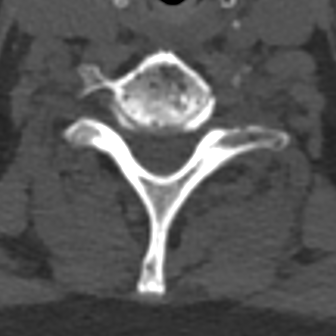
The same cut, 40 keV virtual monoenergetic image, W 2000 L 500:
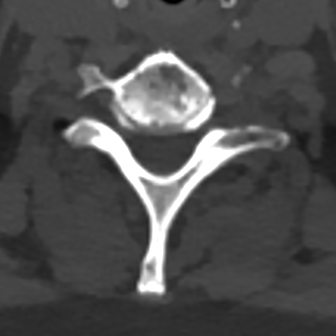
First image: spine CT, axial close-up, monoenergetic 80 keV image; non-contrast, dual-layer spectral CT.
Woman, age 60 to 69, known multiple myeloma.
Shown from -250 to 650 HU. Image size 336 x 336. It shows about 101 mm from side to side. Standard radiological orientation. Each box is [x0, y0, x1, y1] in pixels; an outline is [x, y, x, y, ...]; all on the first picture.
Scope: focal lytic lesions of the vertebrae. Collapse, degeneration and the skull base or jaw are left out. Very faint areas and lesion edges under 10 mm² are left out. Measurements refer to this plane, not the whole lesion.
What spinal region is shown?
Cervical spine.
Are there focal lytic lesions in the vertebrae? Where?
Focal lytic lesion, 1.0 x 0.5 cm, outline [160, 67, 177, 68, 183, 75, 185, 87, 180, 88, 176, 82, 163, 78, 159, 71].